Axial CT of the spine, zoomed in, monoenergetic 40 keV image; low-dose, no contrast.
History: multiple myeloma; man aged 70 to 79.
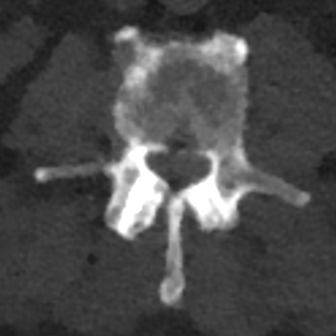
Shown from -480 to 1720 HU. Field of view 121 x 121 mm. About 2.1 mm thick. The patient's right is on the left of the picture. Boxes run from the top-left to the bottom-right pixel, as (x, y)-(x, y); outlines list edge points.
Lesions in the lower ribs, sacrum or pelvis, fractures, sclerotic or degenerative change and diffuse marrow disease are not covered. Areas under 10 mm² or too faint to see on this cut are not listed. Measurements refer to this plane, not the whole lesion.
Lumbar spine.
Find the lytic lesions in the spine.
No lytic lesion is recorded on this cut.